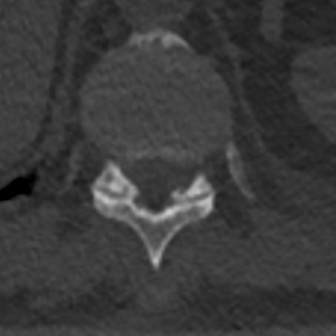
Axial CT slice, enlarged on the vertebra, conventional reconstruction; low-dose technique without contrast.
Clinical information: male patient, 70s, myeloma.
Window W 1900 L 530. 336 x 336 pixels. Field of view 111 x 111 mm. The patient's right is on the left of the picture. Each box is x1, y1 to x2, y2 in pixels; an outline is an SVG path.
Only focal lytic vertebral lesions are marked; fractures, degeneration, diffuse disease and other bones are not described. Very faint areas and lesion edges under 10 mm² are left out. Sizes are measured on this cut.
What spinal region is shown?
Thoracic spine.
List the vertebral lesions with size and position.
No lytic lesion is recorded on this cut.